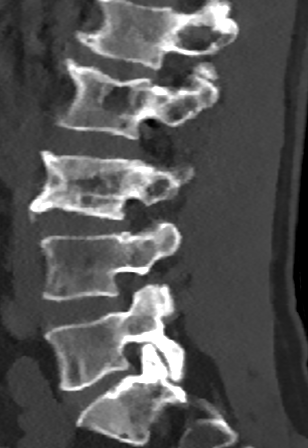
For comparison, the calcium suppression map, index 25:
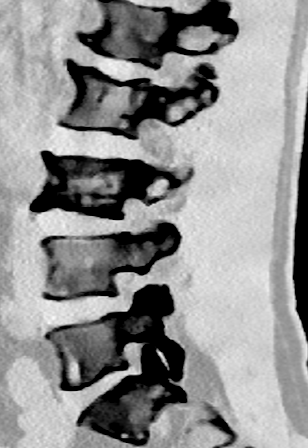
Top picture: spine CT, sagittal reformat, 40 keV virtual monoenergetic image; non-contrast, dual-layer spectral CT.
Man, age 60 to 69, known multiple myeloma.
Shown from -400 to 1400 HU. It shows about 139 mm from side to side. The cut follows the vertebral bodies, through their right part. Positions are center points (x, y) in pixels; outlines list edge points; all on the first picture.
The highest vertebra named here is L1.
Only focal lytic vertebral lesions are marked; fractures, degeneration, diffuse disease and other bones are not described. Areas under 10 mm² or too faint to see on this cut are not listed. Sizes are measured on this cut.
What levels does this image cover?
The image shows L1 to L5.
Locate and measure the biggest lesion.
Osteolytic lesion, 22 x 9 mm, seen as 2 separate areas, of which the first was measured, outline (109, 174) (115, 176) (118, 181) (118, 186) (114, 188) (114, 192) (107, 191) (105, 193) (100, 193) (98, 187) (90, 191) (84, 190) (79, 184) (70, 183) (70, 180) (83, 180) (99, 176) (107, 188) (114, 188) (115, 185) (111, 182) and center (96, 200).
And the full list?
Osteolytic lesion, 18 x 11 mm, at center (200, 37).
Osteolytic lesion, 15 x 12 mm, seen as 2 separate areas, of which the first was measured, center (116, 100) and center (140, 99).
Osteolytic lesion, 22 x 9 mm, seen as 2 separate areas, of which the first was measured, outline (109, 174) (115, 176) (118, 181) (118, 186) (114, 188) (114, 192) (107, 191) (105, 193) (100, 193) (98, 187) (90, 191) (84, 190) (79, 184) (70, 183) (70, 180) (83, 180) (99, 176) (107, 188) (114, 188) (115, 185) (111, 182) and center (96, 200).
Osteolytic lesion, 10 x 6 mm, at center (158, 187).
Osteolytic lesion, 10 x 4 mm, at center (74, 372).